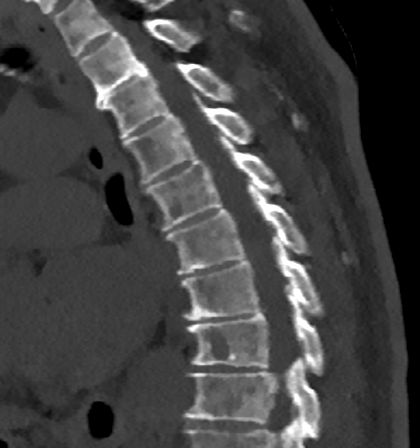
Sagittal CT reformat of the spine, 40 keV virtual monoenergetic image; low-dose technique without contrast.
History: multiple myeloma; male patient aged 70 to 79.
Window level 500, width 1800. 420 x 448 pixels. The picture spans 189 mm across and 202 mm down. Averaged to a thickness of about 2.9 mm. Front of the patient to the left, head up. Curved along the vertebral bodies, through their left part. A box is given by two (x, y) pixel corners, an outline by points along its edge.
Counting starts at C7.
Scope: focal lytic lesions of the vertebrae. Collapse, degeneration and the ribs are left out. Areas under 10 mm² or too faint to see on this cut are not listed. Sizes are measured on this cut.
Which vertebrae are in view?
The image shows C7 to T10.
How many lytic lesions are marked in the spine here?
Four focal lytic lesions.
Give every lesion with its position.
- Focal lytic lesion, 5 mm, at (125, 96)-(133, 106).
- Focal lytic lesion, 12 mm, at (136, 137)-(152, 163).
- Focal lytic lesion, 7 mm, at (169, 204)-(182, 218).
- Focal lytic lesion, 16 mm, outline (212, 328) (220, 332) (226, 341) (228, 346) (228, 355) (226, 358) (216, 358) (212, 353) (212, 345) (205, 340) (203, 335) (205, 331) (210, 331).